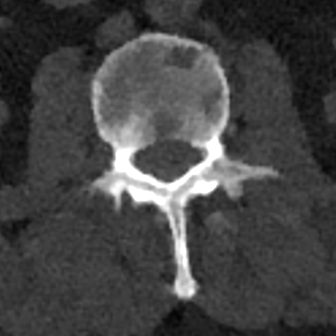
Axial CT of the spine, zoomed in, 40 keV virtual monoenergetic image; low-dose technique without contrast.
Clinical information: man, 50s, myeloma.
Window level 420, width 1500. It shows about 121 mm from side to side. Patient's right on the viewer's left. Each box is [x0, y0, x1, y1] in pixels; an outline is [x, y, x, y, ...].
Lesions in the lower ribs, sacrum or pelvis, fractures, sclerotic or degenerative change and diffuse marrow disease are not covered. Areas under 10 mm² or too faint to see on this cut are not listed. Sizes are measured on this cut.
Region: lumbar spine.
Level: L2.
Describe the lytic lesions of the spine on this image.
| Finding | Size | Location |
|---|---|---|
| focal osteolytic lesion | 12 x 8 mm | outline [174, 47, 184, 49, 192, 47, 196, 51, 193, 64, 190, 67, 180, 68, 176, 65, 168, 65, 165, 62, 170, 57] |